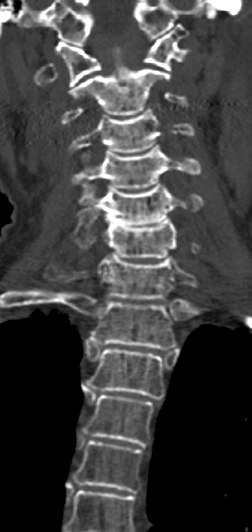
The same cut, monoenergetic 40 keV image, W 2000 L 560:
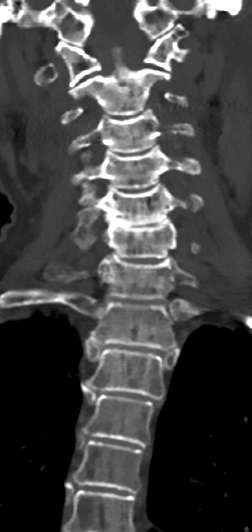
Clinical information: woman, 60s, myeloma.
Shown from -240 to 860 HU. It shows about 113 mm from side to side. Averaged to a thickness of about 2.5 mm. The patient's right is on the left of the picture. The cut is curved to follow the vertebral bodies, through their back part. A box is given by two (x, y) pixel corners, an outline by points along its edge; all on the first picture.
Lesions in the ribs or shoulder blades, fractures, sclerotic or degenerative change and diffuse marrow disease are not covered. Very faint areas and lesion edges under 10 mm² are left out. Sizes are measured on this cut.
Top picture: coronal CT reformat of the spine, standard (polyenergetic) image; unenhanced low-dose dual-energy scan.
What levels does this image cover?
The image shows C1 to T5.
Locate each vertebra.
C1: (33, 24)-(188, 85)
C2: (62, 70)-(187, 122)
C3: (70, 110)-(192, 152)
C4: (72, 145)-(200, 188)
C5: (79, 183)-(203, 224)
C6: (72, 209)-(199, 258)
C7: (50, 254)-(195, 299)
T1: (94, 301)-(174, 349)
T2: (90, 349)-(165, 398)
T3: (84, 396)-(152, 444)
T4: (74, 441)-(141, 491)
T5: (64, 491)-(133, 531)
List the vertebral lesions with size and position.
Lytic lesion, 6 x 4 mm, at (142, 120)-(152, 130).
Lytic lesion, 14 x 4 mm, at (132, 359)-(144, 387).
Lytic lesion, 14 x 5 mm, at (86, 449)-(100, 478); about 0 HU inside.
Lytic lesion, 11 x 6 mm, seen as 2 separate areas, of which the first was measured, (79, 499)-(91, 523) and (99, 507)-(104, 527); about -10 HU inside.